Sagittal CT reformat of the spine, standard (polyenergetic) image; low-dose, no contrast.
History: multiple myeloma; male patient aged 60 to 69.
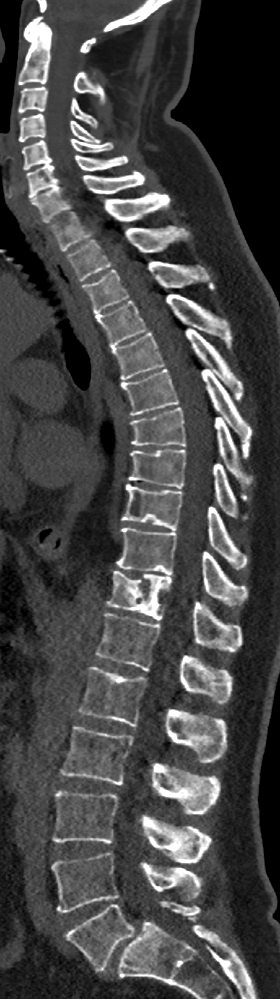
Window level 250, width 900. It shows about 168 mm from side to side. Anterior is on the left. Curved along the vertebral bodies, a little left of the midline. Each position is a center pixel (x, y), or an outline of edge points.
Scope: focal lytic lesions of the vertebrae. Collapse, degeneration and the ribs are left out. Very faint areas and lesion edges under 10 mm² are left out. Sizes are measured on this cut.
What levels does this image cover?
Levels shown: C1 to L5.
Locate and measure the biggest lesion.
Osteolytic lesion, 1.4 x 0.6 cm, at center (135, 503).
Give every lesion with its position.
Osteolytic lesion, 1.4 x 0.6 cm, at center (135, 503).
Osteolytic lesion, 1.2 x 0.7 cm, at center (144, 589).
Osteolytic lesion, 0.5 x 0.3 cm, at center (162, 599).